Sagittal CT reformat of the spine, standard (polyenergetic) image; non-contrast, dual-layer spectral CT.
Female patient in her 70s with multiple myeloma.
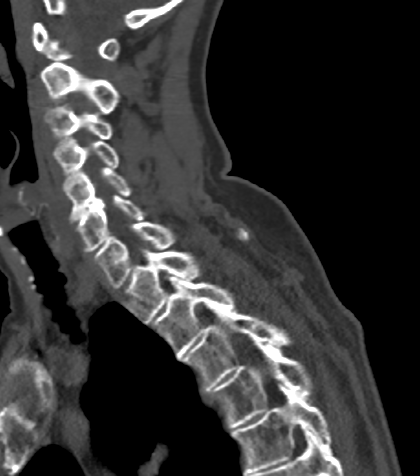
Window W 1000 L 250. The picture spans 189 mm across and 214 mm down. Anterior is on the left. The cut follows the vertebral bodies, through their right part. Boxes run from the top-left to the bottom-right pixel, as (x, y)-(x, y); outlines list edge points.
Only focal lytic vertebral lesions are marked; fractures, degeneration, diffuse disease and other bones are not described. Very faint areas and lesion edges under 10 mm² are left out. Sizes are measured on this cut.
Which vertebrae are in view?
Vertebrae in view: C1 to T6.
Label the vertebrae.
C1: (32, 23)-(119, 60); C2: (42, 62)-(119, 113); C3: (47, 107)-(112, 143); C4: (54, 139)-(117, 178); C5: (64, 168)-(130, 220); C6: (77, 196)-(143, 250); C7: (95, 222)-(174, 287); T1: (126, 234)-(245, 323); T2: (153, 278)-(233, 357); T3: (184, 305)-(286, 389); T4: (213, 343)-(311, 427); T5: (232, 387)-(330, 472); T6: (248, 433)-(343, 475)
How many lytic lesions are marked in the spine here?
Four osteolytic lesions.
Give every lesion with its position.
- 8 mm osteolytic lesion, at (86, 228)-(97, 242).
- 5 mm osteolytic lesion, at (258, 328)-(268, 336).
- 16 mm osteolytic lesion, outline (231, 385) (236, 385) (242, 395) (245, 398) (248, 398) (251, 403) (251, 410) (240, 418) (235, 417) (236, 406) (234, 399) (227, 391) (227, 388).
- 8 mm osteolytic lesion, in 2 parts (size of the first), (264, 428)-(275, 443) and (280, 427)-(288, 435).